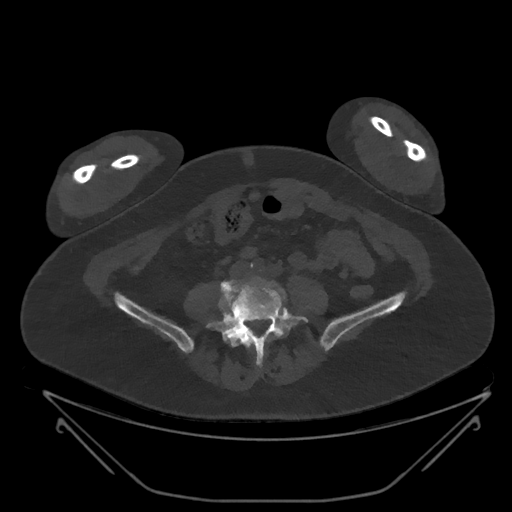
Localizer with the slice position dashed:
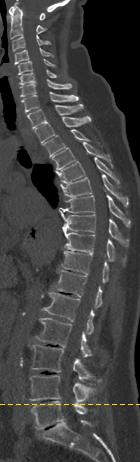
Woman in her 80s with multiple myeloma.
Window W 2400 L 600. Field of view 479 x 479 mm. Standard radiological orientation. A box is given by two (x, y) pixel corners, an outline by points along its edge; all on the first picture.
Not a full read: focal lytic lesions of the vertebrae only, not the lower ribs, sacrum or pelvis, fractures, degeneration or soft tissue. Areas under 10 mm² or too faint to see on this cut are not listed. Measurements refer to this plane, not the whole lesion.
Top picture: transverse CT image of the body, virtual monoenergetic reconstruction at 40 keV; low-dose technique without contrast.
Levels in the slice: L4 and L5.
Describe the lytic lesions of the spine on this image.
No lytic lesion is recorded on this cut.